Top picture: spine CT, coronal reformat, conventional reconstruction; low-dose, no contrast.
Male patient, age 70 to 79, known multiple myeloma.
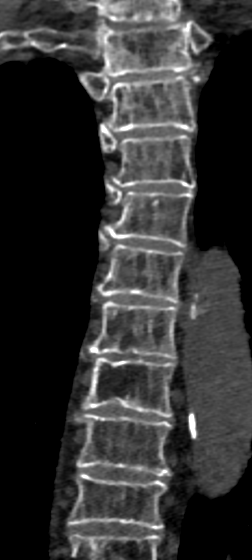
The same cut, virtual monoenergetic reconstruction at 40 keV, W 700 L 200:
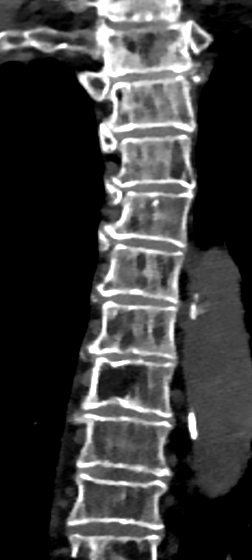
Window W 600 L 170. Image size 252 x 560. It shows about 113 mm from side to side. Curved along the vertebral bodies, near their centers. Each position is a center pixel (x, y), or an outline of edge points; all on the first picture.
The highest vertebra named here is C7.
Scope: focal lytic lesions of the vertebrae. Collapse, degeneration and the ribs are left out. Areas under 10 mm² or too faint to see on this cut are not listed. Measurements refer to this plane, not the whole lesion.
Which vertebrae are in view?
Levels shown: C7 to T10.
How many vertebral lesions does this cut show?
14 focal osteolytic lesions.
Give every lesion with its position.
Focal osteolytic lesion, 14 x 10 mm, outline (148, 34) (152, 34) (155, 37) (146, 57) (142, 57) (137, 51) (132, 52) (128, 49) (125, 41) (126, 39) (140, 43).
Focal osteolytic lesion, 5 x 3 mm, at center (118, 94).
Focal osteolytic lesion, 11 x 7 mm, at center (144, 102).
Focal osteolytic lesion, 6 x 4 mm, at center (184, 116).
Focal osteolytic lesion, 20 x 9 mm, at center (180, 161).
Focal osteolytic lesion, 13 x 4 mm, seen as 3 separate areas, of which the first was measured, center (148, 213), center (133, 223) and center (175, 206).
Focal osteolytic lesion, 15 x 8 mm, seen as 2 separate areas, of which the first was measured, center (165, 271) and center (140, 262).
Focal osteolytic lesion, 4 x 3 mm, at center (141, 281).
Focal osteolytic lesion, 17 x 12 mm, seen as 2 separate areas, of which the first was measured, center (120, 329) and center (158, 331).
Focal osteolytic lesion, 28 x 16 mm, outline (103, 364) (113, 368) (122, 368) (126, 365) (146, 367) (148, 392) (154, 397) (142, 400) (136, 389) (133, 396) (111, 396) (107, 399) (98, 399) (98, 372).
Focal osteolytic lesion, 15 x 5 mm, at center (99, 439).
Focal osteolytic lesion, 18 x 12 mm, at center (130, 503).
Focal osteolytic lesion, partly visible, at center (81, 551).
Focal osteolytic lesion, partly visible, at center (128, 550).